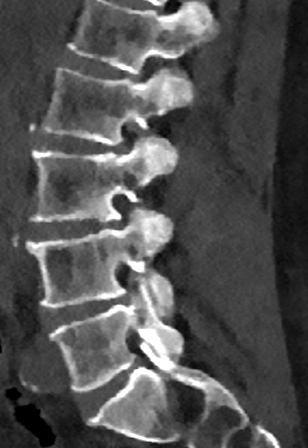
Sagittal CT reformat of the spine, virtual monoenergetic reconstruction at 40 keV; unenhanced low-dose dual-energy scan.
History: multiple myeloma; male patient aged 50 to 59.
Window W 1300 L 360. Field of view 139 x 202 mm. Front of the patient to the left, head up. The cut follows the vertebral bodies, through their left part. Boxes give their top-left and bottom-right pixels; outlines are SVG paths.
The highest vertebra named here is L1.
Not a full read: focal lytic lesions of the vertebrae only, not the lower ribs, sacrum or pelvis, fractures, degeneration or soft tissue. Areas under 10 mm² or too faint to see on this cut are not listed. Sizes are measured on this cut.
Vertebrae in view: L1 to L5.
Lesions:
[{"label": "focal lytic lesion", "size": "16 x 12 mm", "location": "seen as 2 separate areas, of which the first was measured, outline M97 21L99 22V28L96 34V40L104 45L110 42V38L106 35V31L112 27H115L118 31L114 34L116 44L109 47L110 53L101 54L91 49V42L93 40L91 33L96 27L95 23Z and x1=126 y1=26 x2=144 y2=40"},
{"label": "focal lytic lesion", "size": "12 x 8 mm", "location": "outline M61 175L72 183L68 187L72 192L65 201H61L56 196V187L54 185V182Z"},
{"label": "focal lytic lesion", "size": "7 x 5 mm", "location": "x1=124 y1=174 x2=135 y2=187"},
{"label": "focal lytic lesion", "size": "20 x 12 mm", "location": "seen as 2 separate areas, of which the first was measured, outline M64 248H68L72 257V265L70 267L72 278L68 282V287L65 292L59 290L56 284H52V280L47 271L46 258L48 251L56 249L61 250Z and x1=99 y1=249 x2=107 y2=262"}]